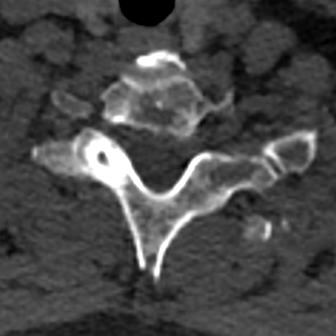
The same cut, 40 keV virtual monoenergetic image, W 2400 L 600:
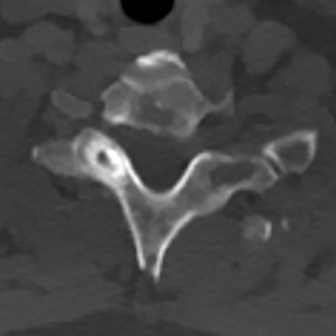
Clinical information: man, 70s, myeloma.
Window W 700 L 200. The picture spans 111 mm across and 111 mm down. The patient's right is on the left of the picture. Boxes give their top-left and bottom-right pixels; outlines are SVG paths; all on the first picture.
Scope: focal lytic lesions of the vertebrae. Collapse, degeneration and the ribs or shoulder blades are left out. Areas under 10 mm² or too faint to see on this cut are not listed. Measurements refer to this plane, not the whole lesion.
Top picture: transverse CT image centered on the spine, conventional image; non-contrast, dual-layer spectral CT.
Cervical and thoracic spine.
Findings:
[{"label": "focal lytic lesion", "size": "13 mm", "location": "outline M144 96H149L159 109L172 113L169 123L162 125L143 120L140 99Z", "density": "mean about 30 HU"}]